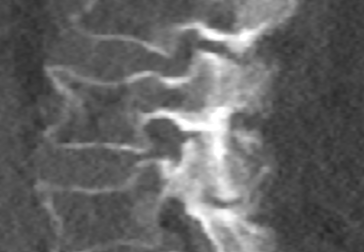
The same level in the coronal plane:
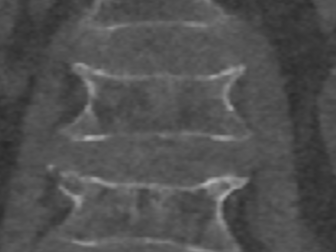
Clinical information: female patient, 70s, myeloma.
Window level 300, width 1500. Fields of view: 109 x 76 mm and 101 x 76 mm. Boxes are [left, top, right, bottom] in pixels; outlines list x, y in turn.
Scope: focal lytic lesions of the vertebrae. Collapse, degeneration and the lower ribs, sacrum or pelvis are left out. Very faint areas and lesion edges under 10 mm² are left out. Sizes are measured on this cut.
Sagittal and coronal CT close-ups of one vertebra, standard (polyenergetic) image; non-contrast, dual-layer spectral CT.
Region: lumbar spine.
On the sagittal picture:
Partly shown lytic lesion, at [100, 0, 110, 20].
0.9 x 0.4 cm lytic lesion, in 2 parts (size of the first), [91, 92, 119, 106] and [88, 111, 103, 128].
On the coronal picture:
0.8 x 0.6 cm lytic lesion, at [93, 99, 120, 120].
0.7 x 0.6 cm lytic lesion, at [177, 107, 197, 128].
1.6 x 1.1 cm lytic lesion, at [174, 189, 213, 242].